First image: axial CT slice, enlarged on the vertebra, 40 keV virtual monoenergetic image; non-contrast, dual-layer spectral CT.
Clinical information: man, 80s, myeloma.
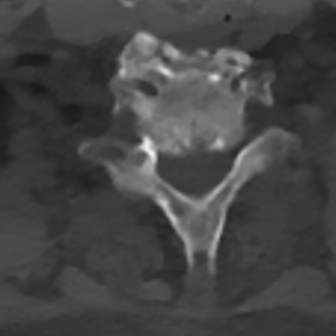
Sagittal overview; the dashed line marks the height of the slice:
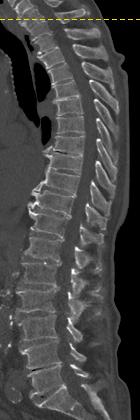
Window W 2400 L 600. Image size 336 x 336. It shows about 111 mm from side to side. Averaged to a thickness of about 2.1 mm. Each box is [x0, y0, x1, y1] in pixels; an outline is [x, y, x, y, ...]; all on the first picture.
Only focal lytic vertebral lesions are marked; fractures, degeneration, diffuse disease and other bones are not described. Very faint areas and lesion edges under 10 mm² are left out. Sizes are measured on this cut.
The slice cuts parts of C5, C6 and C7.
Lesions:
No lytic lesion was outlined on this cut.